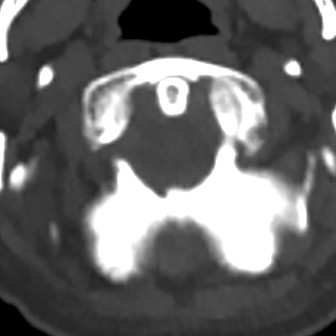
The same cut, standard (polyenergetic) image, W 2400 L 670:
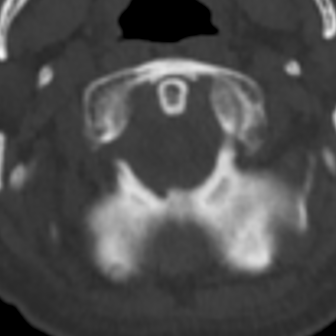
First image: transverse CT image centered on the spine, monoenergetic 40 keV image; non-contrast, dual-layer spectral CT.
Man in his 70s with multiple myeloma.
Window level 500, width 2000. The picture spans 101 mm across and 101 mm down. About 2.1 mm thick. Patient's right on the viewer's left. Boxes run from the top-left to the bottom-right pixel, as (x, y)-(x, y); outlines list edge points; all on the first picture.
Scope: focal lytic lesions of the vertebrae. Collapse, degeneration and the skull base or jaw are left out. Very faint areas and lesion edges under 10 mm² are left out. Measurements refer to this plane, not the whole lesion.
The slice cuts parts of C1 and C2.
The vertebra's cross-section is at (85, 58)-(266, 149).
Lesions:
No focal lytic lesion is marked on this image.